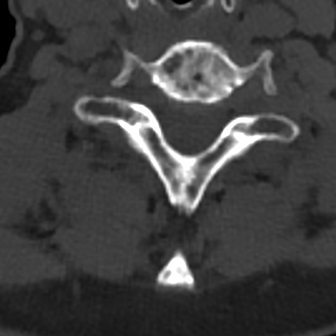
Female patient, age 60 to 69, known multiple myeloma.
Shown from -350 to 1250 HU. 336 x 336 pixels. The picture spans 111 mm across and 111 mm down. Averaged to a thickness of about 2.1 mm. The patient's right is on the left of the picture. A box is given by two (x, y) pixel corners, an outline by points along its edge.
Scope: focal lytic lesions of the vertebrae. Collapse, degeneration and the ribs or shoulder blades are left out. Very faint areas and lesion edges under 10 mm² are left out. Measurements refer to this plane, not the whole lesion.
Axial CT of the spine, zoomed in, 40 keV virtual monoenergetic image; non-contrast, dual-layer spectral CT.
Region: cervical and thoracic spine.
The slice cuts parts of C6, C7 and T1.
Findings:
7 mm osteolytic lesion, at (163, 54)-(180, 72).
In all, one osteolytic lesion on this image.